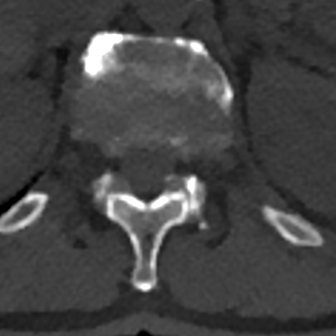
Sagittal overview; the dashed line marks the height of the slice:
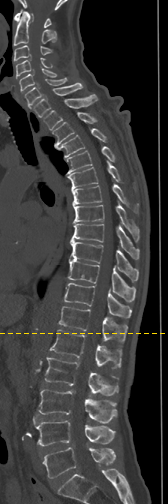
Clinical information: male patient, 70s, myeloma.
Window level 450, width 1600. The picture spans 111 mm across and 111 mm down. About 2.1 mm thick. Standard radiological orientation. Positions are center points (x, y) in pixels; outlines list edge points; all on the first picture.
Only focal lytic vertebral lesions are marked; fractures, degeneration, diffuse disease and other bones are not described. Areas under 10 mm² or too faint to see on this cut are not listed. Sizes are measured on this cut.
Top picture: axial CT slice, enlarged on the vertebra, monoenergetic 40 keV image; low-dose technique without contrast.
Levels in the slice: T12 and L1.
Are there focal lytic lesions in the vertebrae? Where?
No lytic lesion is recorded on this cut.